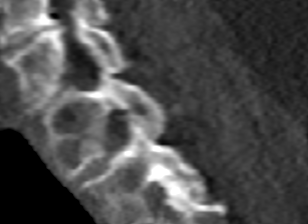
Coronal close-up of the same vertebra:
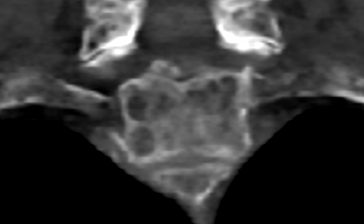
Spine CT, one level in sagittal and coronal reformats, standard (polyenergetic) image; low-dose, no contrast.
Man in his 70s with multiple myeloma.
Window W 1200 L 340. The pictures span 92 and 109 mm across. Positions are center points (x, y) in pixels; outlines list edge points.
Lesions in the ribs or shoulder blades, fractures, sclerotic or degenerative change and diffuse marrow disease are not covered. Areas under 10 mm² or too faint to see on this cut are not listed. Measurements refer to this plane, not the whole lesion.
The pictures show the cervical and thoracic spine.
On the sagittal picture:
Focal osteolytic lesion, 18 mm, at center (71, 136); mean about 40 HU.
Focal osteolytic lesion, 7 mm, at center (128, 179).
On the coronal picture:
- Focal osteolytic lesion, 9 mm, seen as 2 separate areas, of which the first was measured, center (142, 139) and center (137, 107); mean about 70 HU.
- Focal osteolytic lesion, 11 mm, seen as 2 separate areas, of which the first was measured, center (227, 94) and center (202, 91).